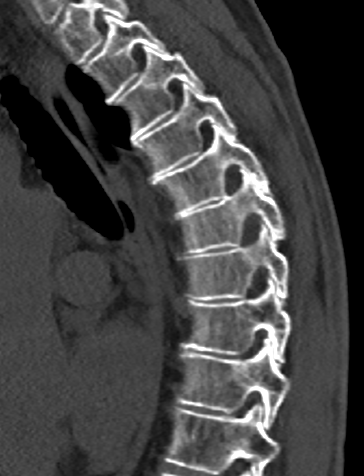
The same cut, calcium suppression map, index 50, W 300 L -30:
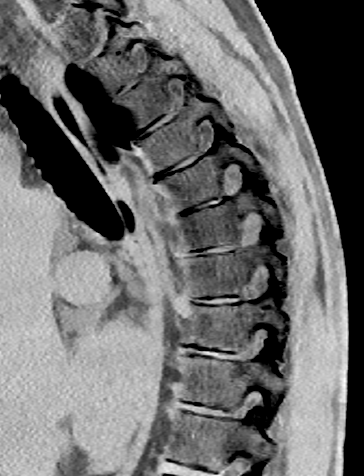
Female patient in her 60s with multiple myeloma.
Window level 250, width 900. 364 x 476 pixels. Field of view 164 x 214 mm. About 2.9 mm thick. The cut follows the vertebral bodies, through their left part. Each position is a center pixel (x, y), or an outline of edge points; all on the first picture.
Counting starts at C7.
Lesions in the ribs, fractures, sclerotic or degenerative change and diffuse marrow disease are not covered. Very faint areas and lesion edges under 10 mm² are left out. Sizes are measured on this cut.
First image: spine CT, sagittal reformat, conventional reconstruction; unenhanced low-dose dual-energy scan.
Levels shown: C7 to T10.
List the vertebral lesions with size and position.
- Lytic lesion, 8 x 5 mm, at center (77, 47).
- Lytic lesion, 11 x 7 mm, at center (112, 77).
- Lytic lesion, 20 x 14 mm, at center (209, 443).